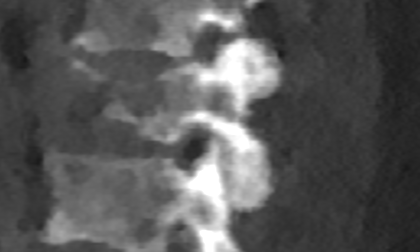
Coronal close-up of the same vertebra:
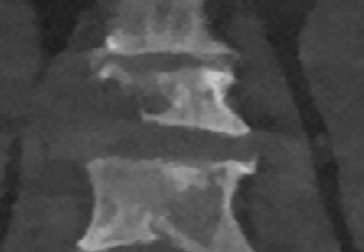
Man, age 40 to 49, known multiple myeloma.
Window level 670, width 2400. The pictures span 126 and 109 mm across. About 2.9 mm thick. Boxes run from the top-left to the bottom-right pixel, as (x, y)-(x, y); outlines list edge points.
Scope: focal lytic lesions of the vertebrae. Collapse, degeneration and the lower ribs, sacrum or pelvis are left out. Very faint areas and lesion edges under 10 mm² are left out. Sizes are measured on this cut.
Two enlarged CT reformats of a vertebra, sagittal then coronal, monoenergetic 40 keV image; low-dose, no contrast.
Region: lumbar spine.
The pictures are centered on L2. Neighbors in view: L1 and L3.
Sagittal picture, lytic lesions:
[{"label": "lytic lesion", "size": "9 x 8 mm", "location": "(132, 9)-(160, 35)"},
{"label": "lytic lesion", "size": "27 x 11 mm", "location": "(79, 81)-(166, 116)"},
{"label": "lytic lesion", "size": "10 x 7 mm", "location": "(125, 217)-(153, 242)"}]
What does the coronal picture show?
[{"label": "lytic lesion", "size": "partly shown", "location": "(155, 0)-(168, 15)"},
{"label": "lytic lesion", "size": "21 x 11 mm", "location": "(106, 78)-(170, 119)"},
{"label": "lytic lesion", "size": "22 x 18 mm", "location": "outline (209, 174) (214, 175) (213, 182) (222, 189) (222, 198) (219, 202) (219, 220) (207, 230) (209, 244) (203, 245) (177, 228) (168, 219) (171, 211) (162, 205) (168, 198) (178, 202) (195, 194) (206, 193) (210, 184) (207, 179)"}]
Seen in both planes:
Sagittal (79, 81)-(166, 116) matches coronal (106, 78)-(170, 119); AP 26 mm, transverse 19 mm, craniocaudal 12 mm.